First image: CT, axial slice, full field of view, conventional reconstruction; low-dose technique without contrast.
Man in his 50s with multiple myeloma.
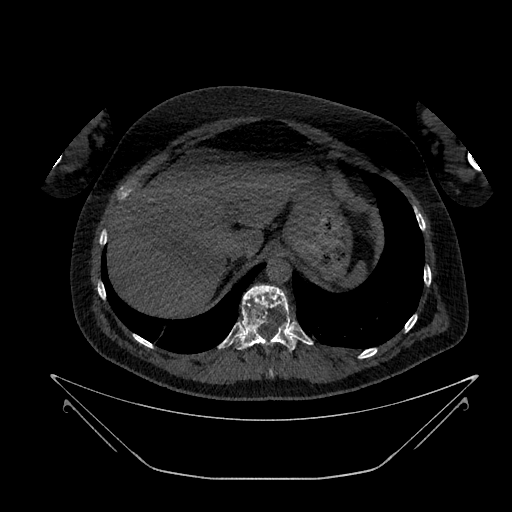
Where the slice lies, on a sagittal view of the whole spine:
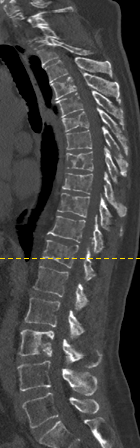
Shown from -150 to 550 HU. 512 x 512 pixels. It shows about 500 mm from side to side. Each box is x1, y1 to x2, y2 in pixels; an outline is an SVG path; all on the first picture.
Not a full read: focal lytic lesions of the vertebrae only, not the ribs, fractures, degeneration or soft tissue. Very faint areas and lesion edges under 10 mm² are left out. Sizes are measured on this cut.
Level: T12.
Recorded lesions:
- 2.0 x 1.0 cm focal osteolytic lesion, at x1=244 y1=298 x2=254 y2=317; attenuation near 60 HU.
- 0.5 x 0.4 cm focal osteolytic lesion, in 2 parts (size of the first), x1=255 y1=314 x2=259 y2=318 and x1=262 y1=310 x2=264 y2=314.
- 1.3 x 0.6 cm focal osteolytic lesion, in 2 parts (size of the first), x1=264 y1=292 x2=273 y2=303 and x1=277 y1=296 x2=280 y2=301; attenuation near 80 HU.
- 2.2 x 1.9 cm focal osteolytic lesion, outline M279 304L283 306L286 310V317L285 321L278 326L275 323H269L267 320V309L274 308Z; attenuation near 30 HU.